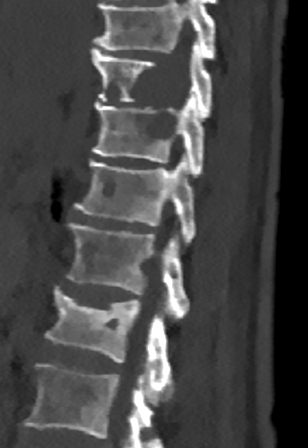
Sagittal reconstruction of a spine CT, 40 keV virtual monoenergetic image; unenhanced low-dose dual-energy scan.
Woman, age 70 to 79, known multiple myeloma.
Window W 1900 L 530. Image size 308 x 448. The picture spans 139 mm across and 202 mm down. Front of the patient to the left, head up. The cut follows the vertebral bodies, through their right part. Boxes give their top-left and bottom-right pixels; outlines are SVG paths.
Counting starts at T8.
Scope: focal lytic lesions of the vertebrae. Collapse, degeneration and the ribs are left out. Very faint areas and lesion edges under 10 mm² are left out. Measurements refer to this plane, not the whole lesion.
The image shows T8 to L2.
Lesions:
- 5 x 4 mm focal osteolytic lesion, at x1=122 y1=19 x2=130 y2=29.
- 6 x 3 mm focal osteolytic lesion, at x1=153 y1=31 x2=162 y2=41.
- 32 x 15 mm focal osteolytic lesion, in 2 parts (size of the first), outline M159 61H187L189 84L187 86L155 87L150 93V98L147 99L132 97L120 80L135 79L145 68L156 67V62Z and x1=105 y1=80 x2=119 y2=103.
- 18 x 13 mm focal osteolytic lesion, at x1=135 y1=112 x2=173 y2=141.
- 9 x 6 mm focal osteolytic lesion, at x1=103 y1=179 x2=115 y2=197.
- 15 x 8 mm focal osteolytic lesion, at x1=81 y1=241 x2=97 y2=273.
- 6 x 4 mm focal osteolytic lesion, at x1=107 y1=319 x2=117 y2=329.